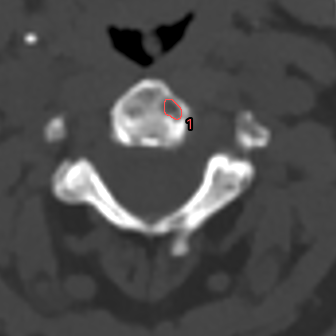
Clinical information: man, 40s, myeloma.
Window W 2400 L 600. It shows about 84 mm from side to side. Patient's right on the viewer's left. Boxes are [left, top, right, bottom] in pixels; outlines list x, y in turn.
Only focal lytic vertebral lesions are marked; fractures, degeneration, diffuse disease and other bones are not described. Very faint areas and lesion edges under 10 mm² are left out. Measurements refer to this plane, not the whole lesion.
Axial CT slice, enlarged on the vertebra, 40 keV virtual monoenergetic image; low-dose, no contrast.
The slice passes through C2.
The vertebra's cross-section is at [44, 80, 270, 254].
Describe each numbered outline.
1. 5 x 3 mm focal lytic lesion, at [165, 100, 180, 118].